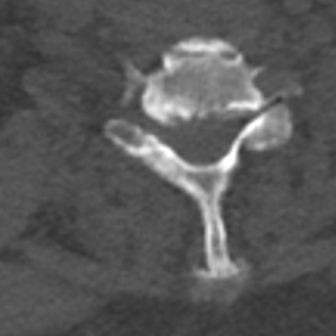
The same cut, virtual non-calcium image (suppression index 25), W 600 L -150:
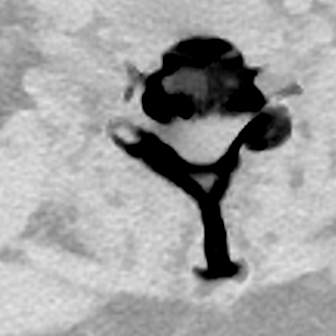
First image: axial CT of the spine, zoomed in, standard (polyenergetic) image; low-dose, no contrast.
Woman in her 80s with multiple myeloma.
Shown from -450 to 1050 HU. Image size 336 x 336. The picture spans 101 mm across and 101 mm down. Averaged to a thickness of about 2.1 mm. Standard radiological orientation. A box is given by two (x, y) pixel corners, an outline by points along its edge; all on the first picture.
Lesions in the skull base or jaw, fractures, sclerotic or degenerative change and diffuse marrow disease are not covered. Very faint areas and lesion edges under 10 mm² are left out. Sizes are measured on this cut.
Cervical spine.
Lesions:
No focal lytic lesion is marked on this image.